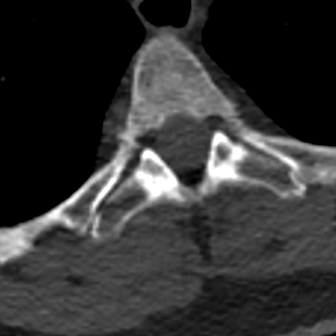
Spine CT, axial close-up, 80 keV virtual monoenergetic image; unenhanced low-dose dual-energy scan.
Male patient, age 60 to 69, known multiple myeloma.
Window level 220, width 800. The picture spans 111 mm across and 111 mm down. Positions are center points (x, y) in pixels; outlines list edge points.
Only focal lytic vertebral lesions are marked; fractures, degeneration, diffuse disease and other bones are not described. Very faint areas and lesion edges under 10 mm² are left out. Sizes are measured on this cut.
The slice lies in the thoracic spine.
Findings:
No lytic lesion was outlined on this cut.